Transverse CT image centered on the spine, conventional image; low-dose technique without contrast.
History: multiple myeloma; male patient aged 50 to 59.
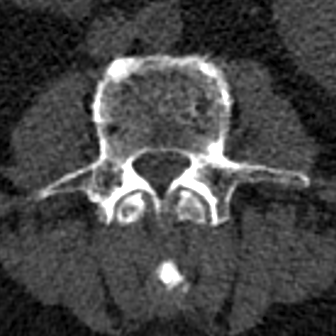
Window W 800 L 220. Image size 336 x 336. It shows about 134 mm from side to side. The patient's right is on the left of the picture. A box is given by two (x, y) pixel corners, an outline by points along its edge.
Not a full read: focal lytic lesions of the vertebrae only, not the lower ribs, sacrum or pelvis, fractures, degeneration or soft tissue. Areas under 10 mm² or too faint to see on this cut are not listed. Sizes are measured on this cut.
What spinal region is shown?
The slice lies in the lumbar spine.
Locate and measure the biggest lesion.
8 mm osteolytic lesion, at (195, 94)-(211, 113).
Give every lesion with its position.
5 mm osteolytic lesion, at (107, 124)-(117, 133).
8 mm osteolytic lesion, at (195, 94)-(211, 113).